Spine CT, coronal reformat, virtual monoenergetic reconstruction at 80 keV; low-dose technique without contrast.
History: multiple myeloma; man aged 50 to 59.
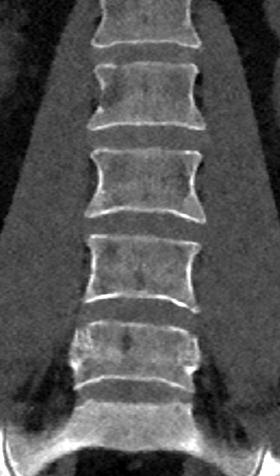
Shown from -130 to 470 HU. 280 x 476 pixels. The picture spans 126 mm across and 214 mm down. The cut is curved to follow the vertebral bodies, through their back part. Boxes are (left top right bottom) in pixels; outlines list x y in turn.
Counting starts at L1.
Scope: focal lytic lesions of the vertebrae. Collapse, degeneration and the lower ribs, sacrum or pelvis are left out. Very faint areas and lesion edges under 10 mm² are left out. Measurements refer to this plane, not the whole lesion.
The image shows L1 to L5.
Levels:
L1: (91 0 200 47); L2: (87 62 205 129); L3: (84 148 205 222); L4: (84 234 200 312); L5: (69 321 200 391)
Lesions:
[{"label": "osteolytic lesion", "size": "1.2 x 0.8 cm", "location": "(102 85 122 109)"},
{"label": "osteolytic lesion", "size": "0.9 x 0.7 cm", "location": "(106 161 120 180)"},
{"label": "osteolytic lesion", "size": "1.5 x 0.4 cm", "location": "(178 161 187 193)"},
{"label": "osteolytic lesion", "size": "0.7 x 0.5 cm", "location": "(104 242 116 253)"},
{"label": "osteolytic lesion", "size": "0.8 x 0.4 cm", "location": "(134 271 144 289)"},
{"label": "osteolytic lesion", "size": "1.1 x 0.6 cm", "location": "(119 328 133 351)"}]